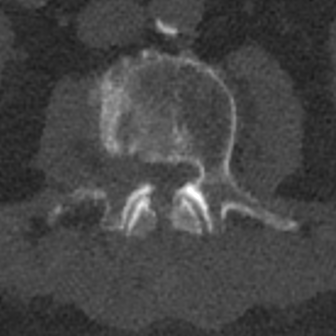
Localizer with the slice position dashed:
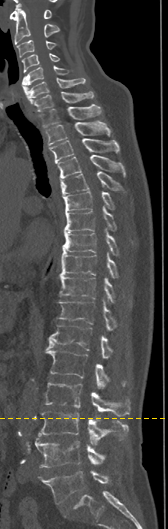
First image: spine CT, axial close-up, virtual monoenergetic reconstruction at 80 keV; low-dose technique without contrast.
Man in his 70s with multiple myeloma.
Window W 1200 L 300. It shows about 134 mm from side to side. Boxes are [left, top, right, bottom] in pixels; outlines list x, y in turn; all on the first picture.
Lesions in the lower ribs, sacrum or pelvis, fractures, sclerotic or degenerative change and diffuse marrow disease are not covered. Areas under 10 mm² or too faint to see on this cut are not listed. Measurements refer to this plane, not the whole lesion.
Levels in the slice: L2 and L3.
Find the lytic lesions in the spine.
Lytic lesion, 42 mm, outline [187, 66, 199, 72, 203, 78, 197, 89, 200, 99, 213, 89, 223, 96, 216, 119, 217, 123, 225, 124, 223, 145, 218, 154, 220, 161, 209, 169, 204, 165, 200, 149, 204, 141, 190, 132, 182, 116, 184, 111, 180, 92, 189, 78, 183, 78, 180, 71].
Summary: one lytic lesion.